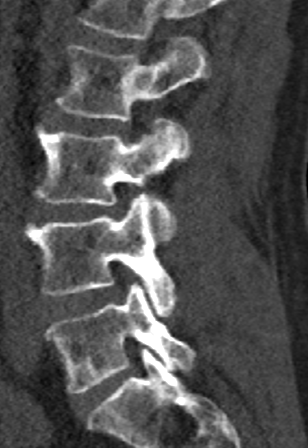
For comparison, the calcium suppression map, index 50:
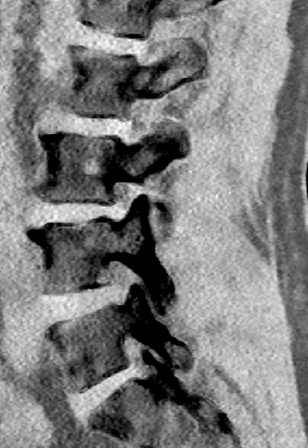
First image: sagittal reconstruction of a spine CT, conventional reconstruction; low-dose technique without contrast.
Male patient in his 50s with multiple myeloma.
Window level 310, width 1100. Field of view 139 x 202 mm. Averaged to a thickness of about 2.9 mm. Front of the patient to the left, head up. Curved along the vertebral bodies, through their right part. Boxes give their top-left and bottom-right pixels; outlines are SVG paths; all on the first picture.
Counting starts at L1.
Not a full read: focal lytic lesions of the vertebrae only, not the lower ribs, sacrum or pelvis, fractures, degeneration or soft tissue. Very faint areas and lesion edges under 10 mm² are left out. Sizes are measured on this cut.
Vertebrae in view: L1 to L5.
Spine lesions on this image:
15 x 12 mm osteolytic lesion, at x1=88 y1=59 x2=120 y2=86. Osteolytic lesion, 7 x 6 mm, at x1=84 y1=159 x2=96 y2=173. Osteolytic lesion, 5 x 3 mm, at x1=86 y1=237 x2=93 y2=247. 6 x 4 mm osteolytic lesion, at x1=71 y1=344 x2=81 y2=356.
Total: four osteolytic lesions. Largest: 15 x 12 mm.